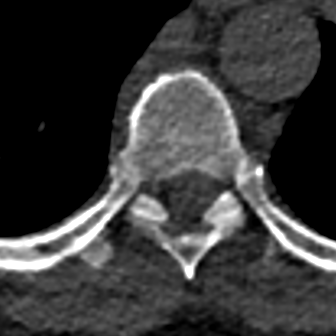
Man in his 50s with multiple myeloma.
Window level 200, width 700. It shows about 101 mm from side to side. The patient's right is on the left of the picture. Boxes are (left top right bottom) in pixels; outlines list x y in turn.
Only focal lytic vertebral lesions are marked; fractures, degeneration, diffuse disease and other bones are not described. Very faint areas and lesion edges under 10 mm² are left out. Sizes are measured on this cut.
Axial CT slice, enlarged on the vertebra, conventional image; unenhanced low-dose dual-energy scan.
Thoracic spine.
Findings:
No lytic lesion is recorded on this cut.